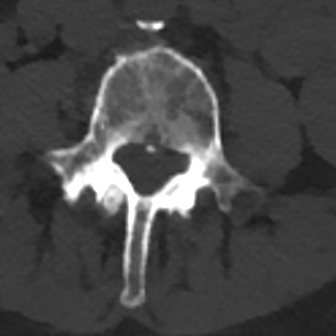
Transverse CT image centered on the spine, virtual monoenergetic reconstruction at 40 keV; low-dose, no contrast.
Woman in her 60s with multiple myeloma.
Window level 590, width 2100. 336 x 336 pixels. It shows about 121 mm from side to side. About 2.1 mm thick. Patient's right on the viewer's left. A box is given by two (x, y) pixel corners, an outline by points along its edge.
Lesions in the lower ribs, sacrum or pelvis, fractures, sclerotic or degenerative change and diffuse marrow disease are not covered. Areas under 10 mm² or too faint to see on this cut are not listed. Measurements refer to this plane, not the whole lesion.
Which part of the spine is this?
Lumbar spine.
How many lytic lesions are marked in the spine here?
One focal osteolytic lesion.
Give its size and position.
- 1.5 x 0.6 cm focal osteolytic lesion, in 2 parts (size of the first), (169, 80)-(184, 120) and outline (188, 110) (199, 110) (211, 119) (212, 131) (208, 136) (199, 130) (199, 122) (187, 113).